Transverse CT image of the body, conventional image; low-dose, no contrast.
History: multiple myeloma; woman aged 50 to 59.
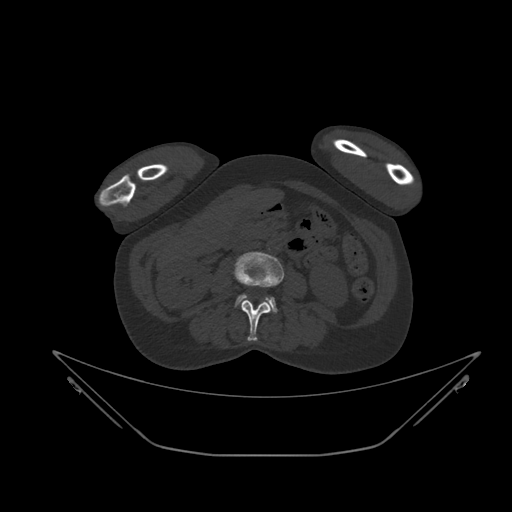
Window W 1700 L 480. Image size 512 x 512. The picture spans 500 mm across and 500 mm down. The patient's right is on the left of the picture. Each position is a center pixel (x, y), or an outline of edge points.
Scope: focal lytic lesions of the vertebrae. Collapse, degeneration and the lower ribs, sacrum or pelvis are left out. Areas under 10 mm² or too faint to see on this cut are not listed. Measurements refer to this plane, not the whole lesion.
The slice lies in the lumbar spine.
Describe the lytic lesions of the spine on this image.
No lytic lesion was outlined on this cut.